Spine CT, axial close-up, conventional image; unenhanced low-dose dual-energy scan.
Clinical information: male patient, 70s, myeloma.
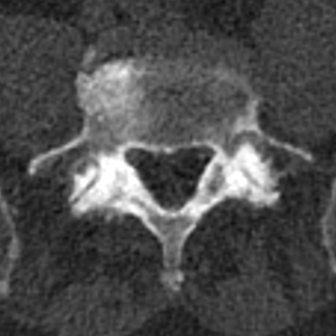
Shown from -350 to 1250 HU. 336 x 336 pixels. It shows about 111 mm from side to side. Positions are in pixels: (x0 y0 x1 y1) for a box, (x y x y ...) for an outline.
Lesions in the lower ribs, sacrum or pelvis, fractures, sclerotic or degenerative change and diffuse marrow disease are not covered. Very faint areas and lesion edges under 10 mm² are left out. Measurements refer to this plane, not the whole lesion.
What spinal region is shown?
Region: lumbar spine.
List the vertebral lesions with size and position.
No focal lytic lesion is marked on this image.